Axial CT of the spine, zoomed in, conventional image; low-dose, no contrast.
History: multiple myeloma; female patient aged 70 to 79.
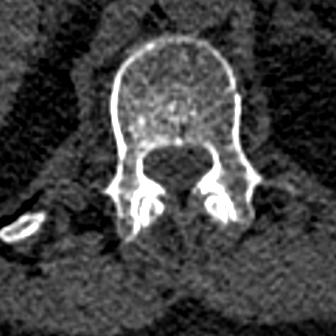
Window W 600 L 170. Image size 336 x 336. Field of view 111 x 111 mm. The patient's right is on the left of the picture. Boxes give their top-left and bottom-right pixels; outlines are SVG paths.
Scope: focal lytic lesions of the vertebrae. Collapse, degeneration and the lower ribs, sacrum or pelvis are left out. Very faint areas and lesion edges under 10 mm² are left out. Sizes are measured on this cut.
The slice lies in the thoracic and lumbar spine.
Recorded lesions:
[{"label": "osteolytic lesion", "size": "13 mm", "location": "outline M188 44L202 48L205 55L214 56L220 62L219 66L208 73L204 66V59L198 55L196 57L203 77L194 82L196 65L188 56L186 46Z"}]